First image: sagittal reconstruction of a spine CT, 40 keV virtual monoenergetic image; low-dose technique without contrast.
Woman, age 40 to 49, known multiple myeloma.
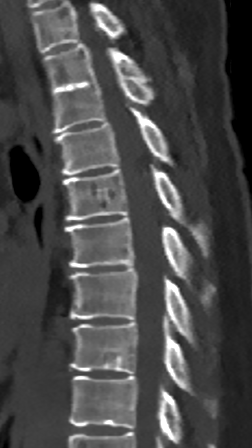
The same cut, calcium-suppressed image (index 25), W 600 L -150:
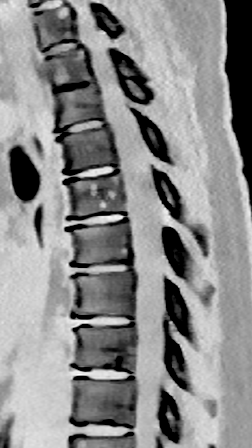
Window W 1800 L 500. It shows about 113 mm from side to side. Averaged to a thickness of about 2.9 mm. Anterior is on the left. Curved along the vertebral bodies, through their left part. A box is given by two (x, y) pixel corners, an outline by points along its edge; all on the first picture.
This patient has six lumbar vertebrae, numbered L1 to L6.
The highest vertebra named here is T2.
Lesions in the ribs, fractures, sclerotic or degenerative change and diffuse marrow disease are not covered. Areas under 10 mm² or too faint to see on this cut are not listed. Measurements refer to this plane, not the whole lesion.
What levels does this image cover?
Vertebrae in view: T2 to T11.
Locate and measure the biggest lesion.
8 by 4 mm lytic lesion, at (55, 66)-(64, 82).
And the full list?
- 6 by 4 mm lytic lesion, at (58, 8)-(68, 18).
- 8 by 4 mm lytic lesion, at (55, 66)-(64, 82).